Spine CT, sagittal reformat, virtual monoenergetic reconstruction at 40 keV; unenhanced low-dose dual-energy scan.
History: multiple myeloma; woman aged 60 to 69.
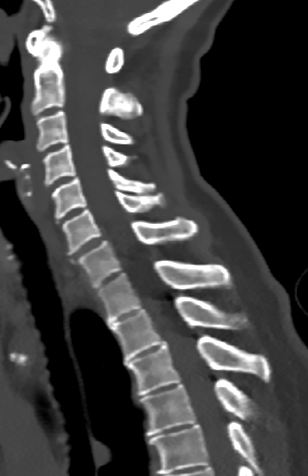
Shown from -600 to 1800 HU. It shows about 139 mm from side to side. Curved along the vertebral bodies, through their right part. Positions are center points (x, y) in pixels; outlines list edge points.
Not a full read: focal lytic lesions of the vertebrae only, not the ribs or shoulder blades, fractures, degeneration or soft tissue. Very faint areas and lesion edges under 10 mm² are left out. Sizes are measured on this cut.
Vertebrae in view: C1 to T6.
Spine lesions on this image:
No lytic lesion is recorded on this cut.